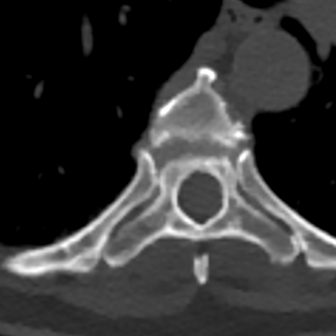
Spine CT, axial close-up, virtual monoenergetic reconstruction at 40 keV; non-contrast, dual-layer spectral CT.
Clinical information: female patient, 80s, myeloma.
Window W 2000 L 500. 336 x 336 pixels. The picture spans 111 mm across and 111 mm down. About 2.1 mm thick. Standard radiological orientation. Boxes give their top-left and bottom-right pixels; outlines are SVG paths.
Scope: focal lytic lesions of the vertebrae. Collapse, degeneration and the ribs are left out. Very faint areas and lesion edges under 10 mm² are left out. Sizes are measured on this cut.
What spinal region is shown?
Region: thoracic spine.
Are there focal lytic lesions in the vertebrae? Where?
No lytic lesion is recorded on this cut.